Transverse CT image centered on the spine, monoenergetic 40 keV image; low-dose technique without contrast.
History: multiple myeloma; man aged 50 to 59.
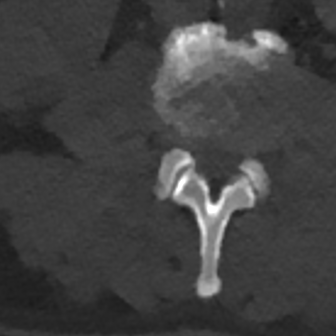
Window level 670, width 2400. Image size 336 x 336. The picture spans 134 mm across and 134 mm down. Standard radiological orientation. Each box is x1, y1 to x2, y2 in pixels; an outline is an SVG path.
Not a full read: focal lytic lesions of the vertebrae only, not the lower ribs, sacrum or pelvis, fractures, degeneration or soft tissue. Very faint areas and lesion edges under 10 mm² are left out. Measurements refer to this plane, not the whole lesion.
Region: lumbar spine.
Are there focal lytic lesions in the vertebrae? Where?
No lytic lesion was outlined on this cut.